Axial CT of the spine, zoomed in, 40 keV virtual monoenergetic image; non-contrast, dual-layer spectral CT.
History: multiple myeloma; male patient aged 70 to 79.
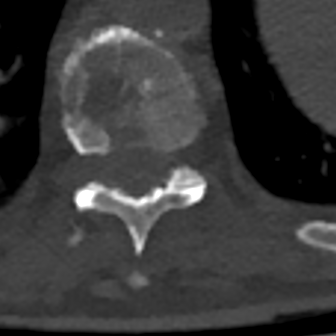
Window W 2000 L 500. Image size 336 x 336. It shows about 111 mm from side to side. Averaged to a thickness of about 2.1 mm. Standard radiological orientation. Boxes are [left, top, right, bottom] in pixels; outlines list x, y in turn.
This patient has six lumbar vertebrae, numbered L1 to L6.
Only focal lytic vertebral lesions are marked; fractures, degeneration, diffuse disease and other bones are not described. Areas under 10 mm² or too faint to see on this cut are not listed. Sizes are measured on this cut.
Region: thoracic spine.
The slice cuts parts of T10 and T11.
T10 lies at [62, 28, 205, 285].
Recorded lesions:
24 x 14 mm focal osteolytic lesion, seen as 2 separate areas, of which the first was measured, [82, 49, 123, 121] and [122, 88, 136, 101].
In all, one focal osteolytic lesion on this image.